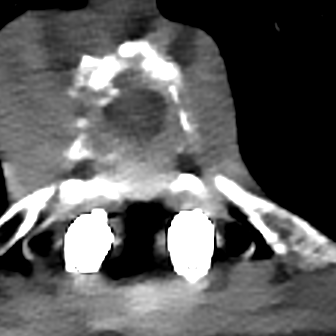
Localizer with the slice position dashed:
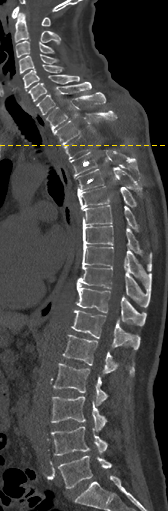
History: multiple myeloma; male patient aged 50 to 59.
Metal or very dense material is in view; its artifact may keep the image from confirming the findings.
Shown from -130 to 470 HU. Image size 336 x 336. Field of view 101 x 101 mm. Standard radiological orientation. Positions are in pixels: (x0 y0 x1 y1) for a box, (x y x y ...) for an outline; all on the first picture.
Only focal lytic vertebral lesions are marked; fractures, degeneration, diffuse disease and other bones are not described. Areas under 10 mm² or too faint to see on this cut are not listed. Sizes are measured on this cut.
Top picture: spine CT, axial close-up, virtual monoenergetic reconstruction at 40 keV; low-dose technique without contrast.
Level: T3.
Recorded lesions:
No lytic lesion is recorded on this cut.